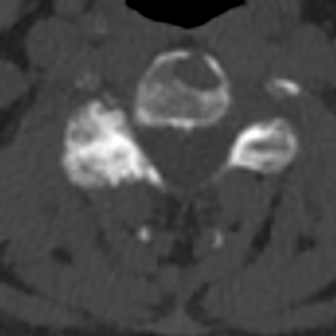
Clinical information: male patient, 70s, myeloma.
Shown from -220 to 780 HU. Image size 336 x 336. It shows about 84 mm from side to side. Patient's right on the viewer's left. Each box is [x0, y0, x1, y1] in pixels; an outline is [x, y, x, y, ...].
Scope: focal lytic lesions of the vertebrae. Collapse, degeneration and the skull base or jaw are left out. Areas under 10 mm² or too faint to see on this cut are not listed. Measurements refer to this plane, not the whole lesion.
Axial CT slice, enlarged on the vertebra, virtual monoenergetic reconstruction at 120 keV; low-dose, no contrast.
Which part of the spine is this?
The slice lies in the cervical spine.
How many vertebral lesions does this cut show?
One osteolytic lesion.
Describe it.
Osteolytic lesion, 1.2 x 0.7 cm, at [173, 56, 219, 90].